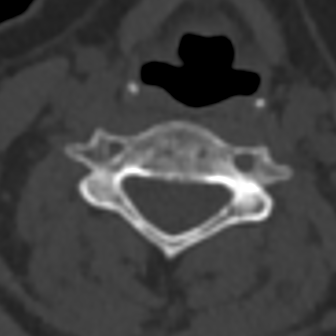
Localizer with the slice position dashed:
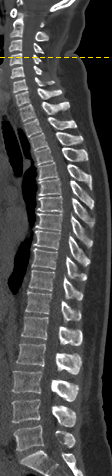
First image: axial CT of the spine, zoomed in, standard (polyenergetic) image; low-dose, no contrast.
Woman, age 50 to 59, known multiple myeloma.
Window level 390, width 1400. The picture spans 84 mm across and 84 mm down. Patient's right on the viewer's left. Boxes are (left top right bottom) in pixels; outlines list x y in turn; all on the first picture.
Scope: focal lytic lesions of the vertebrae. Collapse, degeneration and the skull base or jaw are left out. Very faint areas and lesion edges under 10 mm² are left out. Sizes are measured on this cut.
Level: C4.
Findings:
No focal lytic lesion is marked on this image.